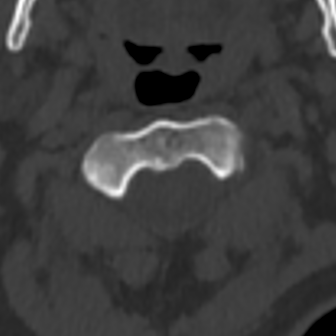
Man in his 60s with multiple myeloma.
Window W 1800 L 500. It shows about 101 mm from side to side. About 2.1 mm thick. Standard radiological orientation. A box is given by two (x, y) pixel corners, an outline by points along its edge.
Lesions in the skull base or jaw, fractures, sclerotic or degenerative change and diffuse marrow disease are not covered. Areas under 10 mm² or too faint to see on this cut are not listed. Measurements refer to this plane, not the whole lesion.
Axial CT slice, enlarged on the vertebra, conventional image; non-contrast, dual-layer spectral CT.
Level: C2.
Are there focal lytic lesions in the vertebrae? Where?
No focal lytic lesion is marked on this image.